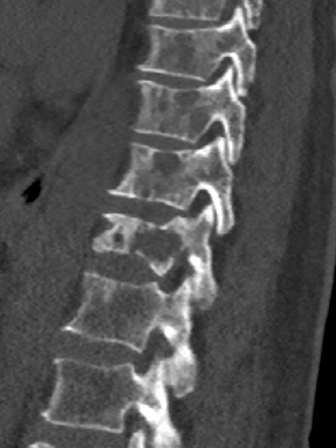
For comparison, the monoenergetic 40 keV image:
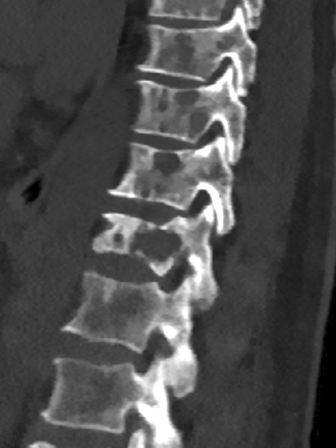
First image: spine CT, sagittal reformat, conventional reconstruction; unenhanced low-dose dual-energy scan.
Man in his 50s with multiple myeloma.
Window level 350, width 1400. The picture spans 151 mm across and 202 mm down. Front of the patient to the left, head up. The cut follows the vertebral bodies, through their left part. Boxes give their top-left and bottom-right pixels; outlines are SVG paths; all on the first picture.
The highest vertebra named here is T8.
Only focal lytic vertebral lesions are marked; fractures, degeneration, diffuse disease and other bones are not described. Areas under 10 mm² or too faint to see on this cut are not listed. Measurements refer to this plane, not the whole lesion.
Vertebrae in view: T8 to L3.
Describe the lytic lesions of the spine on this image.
20 mm lytic lesion, at x1=155 y1=33 x2=194 y2=73. Lytic lesion, 22 mm, seen as 2 separate areas, of which the first was measured, outline M186 89L195 90L198 93V96L189 109L204 108L207 113V121L200 132L193 136H189L188 134L191 127V120L187 115L177 112L180 106L175 99L176 93Z and x1=158 y1=90 x2=166 y2=111. 4 mm lytic lesion, at x1=141 y1=190 x2=148 y2=196. 13 mm lytic lesion, at x1=154 y1=152 x2=179 y2=176. Lytic lesion, 6 mm, at x1=154 y1=183 x2=166 y2=192. 5 mm lytic lesion, at x1=115 y1=234 x2=120 y2=244. Lytic lesion, 23 mm, at x1=130 y1=230 x2=179 y2=261. Lytic lesion, 16 mm, at x1=110 y1=289 x2=143 y2=311.
In all, eight lytic lesions on this image. Largest: 23 mm.